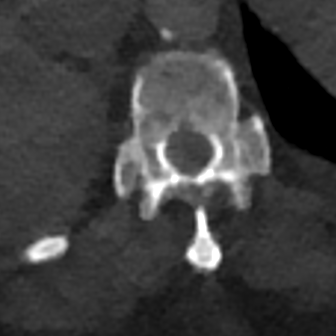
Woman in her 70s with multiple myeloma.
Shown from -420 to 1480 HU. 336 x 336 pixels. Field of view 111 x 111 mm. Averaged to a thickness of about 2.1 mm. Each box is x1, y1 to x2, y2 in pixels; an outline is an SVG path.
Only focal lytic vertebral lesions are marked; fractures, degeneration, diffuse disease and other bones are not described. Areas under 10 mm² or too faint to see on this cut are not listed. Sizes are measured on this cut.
Spine CT, axial close-up, monoenergetic 40 keV image; unenhanced low-dose dual-energy scan.
The slice lies in the thoracic spine.
The vertebra's cross-section is at x1=133 y1=52 x2=251 y2=216.
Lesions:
11 by 6 mm focal lytic lesion, at x1=142 y1=111 x2=172 y2=130.
In all, one focal lytic lesion on this image.